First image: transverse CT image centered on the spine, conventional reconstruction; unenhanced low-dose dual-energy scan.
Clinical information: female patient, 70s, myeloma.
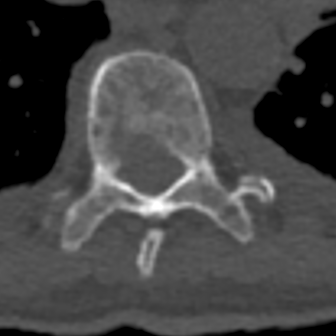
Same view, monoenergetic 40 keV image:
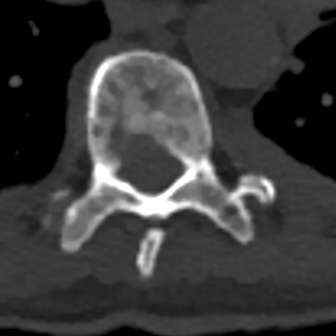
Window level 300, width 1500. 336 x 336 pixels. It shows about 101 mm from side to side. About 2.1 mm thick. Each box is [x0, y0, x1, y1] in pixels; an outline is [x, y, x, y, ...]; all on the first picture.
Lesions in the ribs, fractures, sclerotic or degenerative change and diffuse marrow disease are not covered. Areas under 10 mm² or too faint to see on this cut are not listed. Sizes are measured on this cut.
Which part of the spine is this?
The slice lies in the thoracic spine.
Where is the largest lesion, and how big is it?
Osteolytic lesion, 14 x 10 mm, at [107, 124, 154, 156].
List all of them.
- Osteolytic lesion, 4 x 3 mm, at [101, 105, 112, 116].
- Osteolytic lesion, 6 x 3 mm, at [107, 82, 122, 97].
- Osteolytic lesion, 14 x 10 mm, at [107, 124, 154, 156].
- Osteolytic lesion, 4 x 3 mm, at [145, 90, 158, 100].